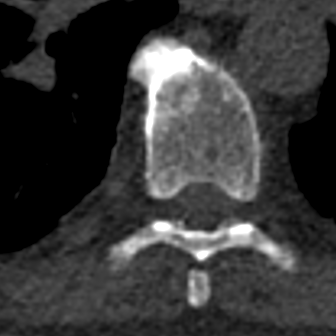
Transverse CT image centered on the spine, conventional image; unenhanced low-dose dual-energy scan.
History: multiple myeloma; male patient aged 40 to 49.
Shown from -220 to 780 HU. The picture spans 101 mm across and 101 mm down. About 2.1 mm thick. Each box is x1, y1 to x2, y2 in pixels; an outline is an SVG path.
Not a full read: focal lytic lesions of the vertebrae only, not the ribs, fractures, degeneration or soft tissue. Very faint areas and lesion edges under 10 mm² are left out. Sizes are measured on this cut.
Region: thoracic spine.
The slice cuts parts of T7 and T8.
T8 lies at x1=110 y1=46 x2=294 y2=269.
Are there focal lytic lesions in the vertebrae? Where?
No lytic lesion is recorded on this cut.